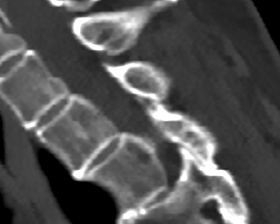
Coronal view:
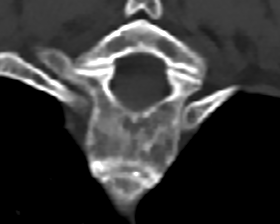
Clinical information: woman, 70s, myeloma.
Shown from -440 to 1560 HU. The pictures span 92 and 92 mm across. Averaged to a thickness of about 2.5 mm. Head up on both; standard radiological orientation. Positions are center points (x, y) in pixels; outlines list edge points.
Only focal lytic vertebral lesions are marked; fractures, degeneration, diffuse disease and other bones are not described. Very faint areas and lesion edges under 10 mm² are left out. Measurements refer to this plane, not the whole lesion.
Spine CT, one level in sagittal and coronal reformats, virtual monoenergetic reconstruction at 40 keV; non-contrast, dual-layer spectral CT.
Region: cervical and thoracic spine.
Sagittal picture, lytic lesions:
Focal osteolytic lesion, 0.9 x 0.6 cm, at center (80, 118). 0.6 x 0.4 cm focal osteolytic lesion, at center (141, 156).
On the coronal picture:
Focal osteolytic lesion, 1.7 x 0.9 cm, outline (161, 105) (172, 109) (165, 120) (152, 129) (151, 136) (147, 135) (143, 127) (140, 127) (136, 133) (123, 127) (126, 118) (136, 123) (138, 118) (151, 116). Focal osteolytic lesion, 0.9 x 0.5 cm, at center (161, 151).
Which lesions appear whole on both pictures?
Sagittal center (80, 118) matches coronal center (147, 120).